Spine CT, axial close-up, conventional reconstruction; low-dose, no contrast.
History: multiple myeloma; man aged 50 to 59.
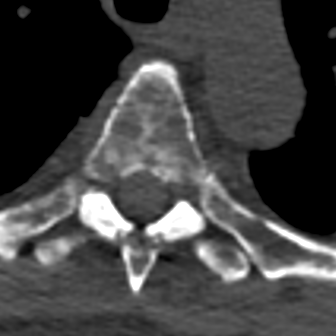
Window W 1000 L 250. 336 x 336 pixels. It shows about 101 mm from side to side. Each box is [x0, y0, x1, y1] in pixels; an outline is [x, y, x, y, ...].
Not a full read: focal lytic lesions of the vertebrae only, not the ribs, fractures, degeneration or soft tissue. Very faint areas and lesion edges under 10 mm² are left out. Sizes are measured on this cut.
Thoracic spine.
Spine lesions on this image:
15 mm focal lytic lesion, in 3 parts (size of the first), outline [172, 116, 181, 116, 185, 122, 186, 139, 192, 146, 194, 159, 182, 156, 180, 148, 174, 143, 149, 142, 155, 130, 163, 128, 166, 120], [114, 113, 138, 137] and [137, 84, 154, 99].
Summary: one focal lytic lesion.